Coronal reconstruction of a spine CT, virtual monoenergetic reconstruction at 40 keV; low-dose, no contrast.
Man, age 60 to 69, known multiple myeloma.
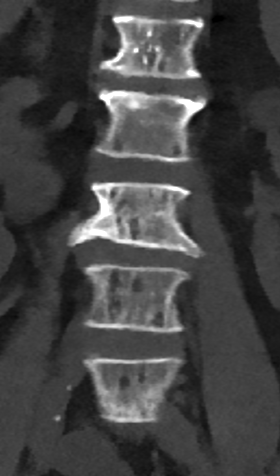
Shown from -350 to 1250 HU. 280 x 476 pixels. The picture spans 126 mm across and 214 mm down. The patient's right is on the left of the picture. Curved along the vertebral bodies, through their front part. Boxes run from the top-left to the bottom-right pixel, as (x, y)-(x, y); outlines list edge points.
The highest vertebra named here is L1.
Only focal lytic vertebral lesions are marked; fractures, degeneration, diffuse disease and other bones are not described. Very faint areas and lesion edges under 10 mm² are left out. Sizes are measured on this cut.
Vertebrae in view: L1 to L5.
Levels:
L1: (102, 17)-(202, 78); L2: (96, 91)-(205, 161); L3: (71, 183)-(201, 255); L4: (84, 265)-(189, 332); L5: (85, 359)-(181, 421)
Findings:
Focal osteolytic lesion, 7 by 5 mm, at (145, 52)-(155, 65). Focal osteolytic lesion, 10 by 5 mm, at (128, 217)-(139, 238). Focal osteolytic lesion, 6 by 4 mm, at (93, 308)-(103, 318). 15 by 6 mm focal osteolytic lesion, at (106, 280)-(120, 313). Focal osteolytic lesion, 6 by 5 mm, at (132, 278)-(142, 290). Focal osteolytic lesion, 6 by 4 mm, at (152, 312)-(161, 324). 7 by 5 mm focal osteolytic lesion, at (119, 375)-(129, 389).
In all, seven focal osteolytic lesions on this image. Largest: 15 by 6 mm.